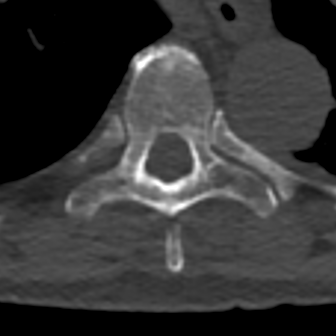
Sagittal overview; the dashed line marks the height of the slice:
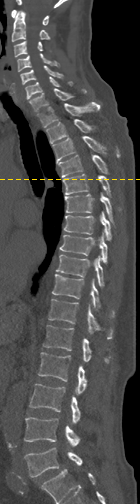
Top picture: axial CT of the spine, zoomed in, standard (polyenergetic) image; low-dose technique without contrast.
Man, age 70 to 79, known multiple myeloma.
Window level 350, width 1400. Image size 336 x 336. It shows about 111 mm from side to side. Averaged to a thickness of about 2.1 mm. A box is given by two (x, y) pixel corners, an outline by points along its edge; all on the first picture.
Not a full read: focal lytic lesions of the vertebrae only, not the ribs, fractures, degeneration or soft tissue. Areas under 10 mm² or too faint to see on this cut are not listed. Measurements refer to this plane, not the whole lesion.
The slice cuts parts of T4 and T5.
T5 lies at (65, 47)-(277, 217).
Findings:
No focal lytic lesion is marked on this image.